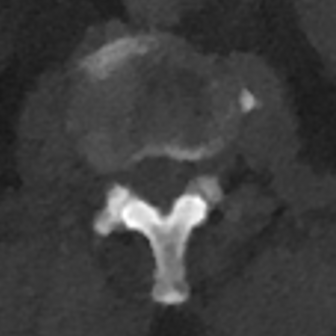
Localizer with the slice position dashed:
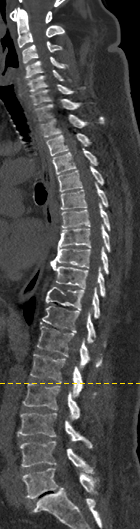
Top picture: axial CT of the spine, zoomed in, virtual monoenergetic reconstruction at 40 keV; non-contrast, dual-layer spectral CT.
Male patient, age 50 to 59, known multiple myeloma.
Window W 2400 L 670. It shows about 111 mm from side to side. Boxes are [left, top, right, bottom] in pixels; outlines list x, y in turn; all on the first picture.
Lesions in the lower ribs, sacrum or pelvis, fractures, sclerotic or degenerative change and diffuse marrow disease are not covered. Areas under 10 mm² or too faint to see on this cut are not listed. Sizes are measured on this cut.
The slice cuts parts of L1 and L2.
Spine lesions on this image:
No lytic lesion was outlined on this cut.